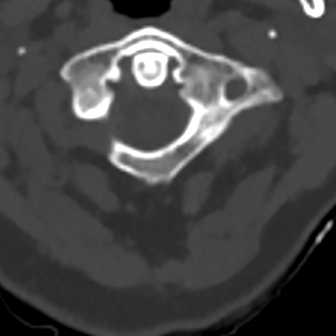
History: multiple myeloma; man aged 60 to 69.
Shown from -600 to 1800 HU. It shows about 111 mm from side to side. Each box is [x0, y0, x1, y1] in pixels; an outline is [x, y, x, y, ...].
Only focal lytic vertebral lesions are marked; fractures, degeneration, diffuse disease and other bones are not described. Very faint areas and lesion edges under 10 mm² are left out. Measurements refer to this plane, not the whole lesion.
Axial CT slice, enlarged on the vertebra, monoenergetic 40 keV image; low-dose, no contrast.
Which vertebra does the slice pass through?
The slice cuts parts of C1 and C2.
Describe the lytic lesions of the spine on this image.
No lytic lesion was outlined on this cut.